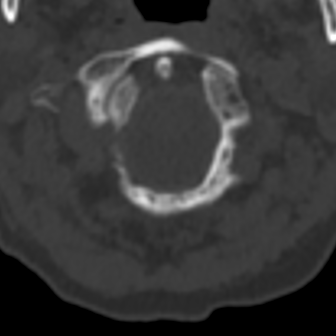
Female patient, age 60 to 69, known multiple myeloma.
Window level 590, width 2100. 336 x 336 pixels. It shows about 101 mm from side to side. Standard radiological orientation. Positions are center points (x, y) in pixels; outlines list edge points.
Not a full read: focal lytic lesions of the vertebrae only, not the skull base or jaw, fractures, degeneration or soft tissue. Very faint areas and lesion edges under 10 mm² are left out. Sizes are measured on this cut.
Axial CT slice, enlarged on the vertebra, conventional reconstruction; low-dose technique without contrast.
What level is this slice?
Level: C1.
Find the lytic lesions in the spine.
No focal lytic lesion is marked on this image.